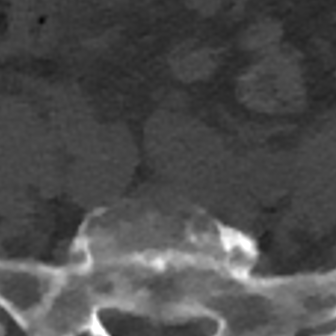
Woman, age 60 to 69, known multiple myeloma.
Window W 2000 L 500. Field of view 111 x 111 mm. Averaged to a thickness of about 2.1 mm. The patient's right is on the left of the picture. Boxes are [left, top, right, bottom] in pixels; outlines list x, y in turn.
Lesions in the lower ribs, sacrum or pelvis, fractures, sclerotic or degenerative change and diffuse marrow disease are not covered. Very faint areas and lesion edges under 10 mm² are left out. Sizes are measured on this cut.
Axial CT slice, enlarged on the vertebra, monoenergetic 40 keV image; low-dose, no contrast.
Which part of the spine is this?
Lumbar spine.
This is L5.
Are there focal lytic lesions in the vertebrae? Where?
No lytic lesion is recorded on this cut.